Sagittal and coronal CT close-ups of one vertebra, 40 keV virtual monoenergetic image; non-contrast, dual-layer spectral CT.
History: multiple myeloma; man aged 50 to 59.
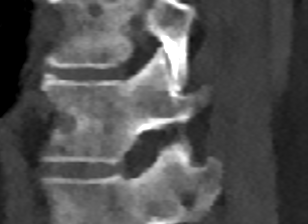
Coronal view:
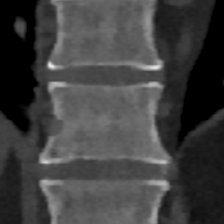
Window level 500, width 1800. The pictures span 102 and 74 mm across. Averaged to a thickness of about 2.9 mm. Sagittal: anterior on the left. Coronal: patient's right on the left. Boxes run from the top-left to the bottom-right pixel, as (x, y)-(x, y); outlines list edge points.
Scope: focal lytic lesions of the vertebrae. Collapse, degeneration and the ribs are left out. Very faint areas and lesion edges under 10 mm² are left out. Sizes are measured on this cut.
Region: thoracic spine.
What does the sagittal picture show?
| Label | Size on this cut | Position |
|---|---|---|
| osteolytic lesion | 6 x 5 mm | (58, 117)-(74, 134) |
| osteolytic lesion | 6 x 5 mm | (107, 193)-(121, 211) |
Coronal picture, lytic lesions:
| Label | Size on this cut | Position |
|---|---|---|
| osteolytic lesion | 6 x 4 mm | (48, 119)-(62, 135) |
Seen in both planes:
Sagittal (58, 117)-(74, 134) matches coronal (48, 119)-(62, 135); AP 5 mm, transverse 5 mm, craniocaudal 6 mm.